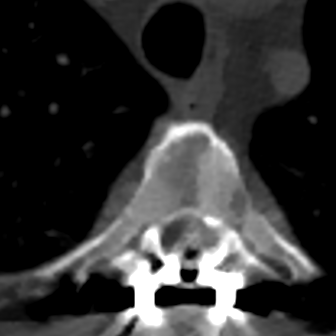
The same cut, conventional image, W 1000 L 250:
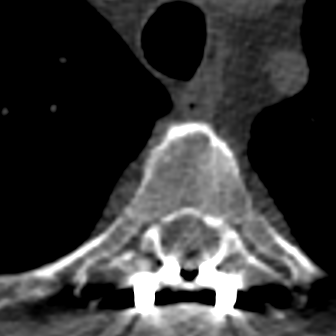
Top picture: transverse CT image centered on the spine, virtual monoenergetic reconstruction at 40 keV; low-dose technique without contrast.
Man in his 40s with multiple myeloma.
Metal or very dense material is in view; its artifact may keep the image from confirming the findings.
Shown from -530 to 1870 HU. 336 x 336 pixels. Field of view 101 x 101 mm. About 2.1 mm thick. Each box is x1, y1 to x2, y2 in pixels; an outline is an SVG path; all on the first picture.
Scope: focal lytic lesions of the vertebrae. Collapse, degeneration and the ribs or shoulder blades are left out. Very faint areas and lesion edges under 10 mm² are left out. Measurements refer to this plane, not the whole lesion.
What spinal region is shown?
Thoracic spine.
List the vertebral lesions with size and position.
No lytic lesion is recorded on this cut.